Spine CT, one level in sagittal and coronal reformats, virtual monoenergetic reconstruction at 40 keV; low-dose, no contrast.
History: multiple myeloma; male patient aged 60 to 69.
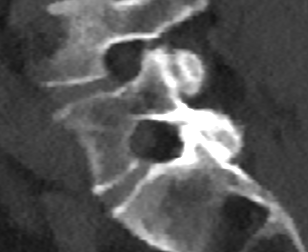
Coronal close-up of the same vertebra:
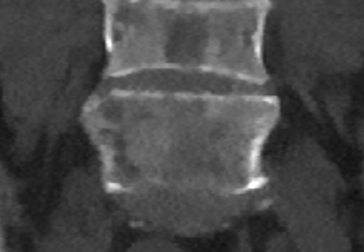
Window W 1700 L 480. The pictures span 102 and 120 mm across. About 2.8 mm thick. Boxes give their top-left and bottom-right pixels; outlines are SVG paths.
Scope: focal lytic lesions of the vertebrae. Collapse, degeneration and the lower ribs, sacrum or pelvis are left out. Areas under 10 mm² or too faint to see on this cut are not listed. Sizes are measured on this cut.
The pictures show the lumbar spine.
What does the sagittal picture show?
| Label | Size on this cut | Position |
|---|---|---|
| lytic lesion | 9 x 4 mm | x1=93 y1=109 x2=117 y2=124 |
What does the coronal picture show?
| Label | Size on this cut | Position |
|---|---|---|
| lytic lesion | 16 x 12 mm | x1=166 y1=21 x2=208 y2=60 |
| lytic lesion | 6 x 3 mm | x1=106 y1=107 x2=121 y2=116 |
| lytic lesion | 12 x 6 mm | x1=114 y1=139 x2=137 y2=172 |
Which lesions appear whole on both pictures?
The lesion at x1=93 y1=109 x2=117 y2=124 (sagittal) is the one at x1=106 y1=107 x2=121 y2=116 (coronal): 8 mm front to back, 5 mm side to side, 5 mm tall.